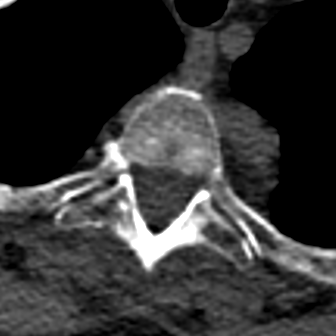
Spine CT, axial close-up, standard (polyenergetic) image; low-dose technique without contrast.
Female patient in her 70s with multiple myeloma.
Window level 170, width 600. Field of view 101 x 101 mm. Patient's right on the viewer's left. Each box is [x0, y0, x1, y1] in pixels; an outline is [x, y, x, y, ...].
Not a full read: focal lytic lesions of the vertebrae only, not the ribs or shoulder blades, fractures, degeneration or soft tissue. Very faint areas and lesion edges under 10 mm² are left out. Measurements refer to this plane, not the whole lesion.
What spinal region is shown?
The slice lies in the thoracic spine.
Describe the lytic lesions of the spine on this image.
No focal lytic lesion is marked on this image.